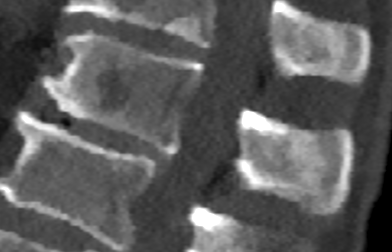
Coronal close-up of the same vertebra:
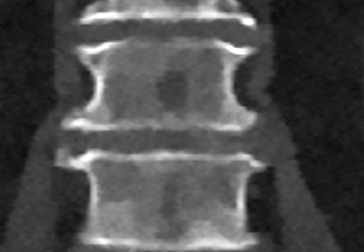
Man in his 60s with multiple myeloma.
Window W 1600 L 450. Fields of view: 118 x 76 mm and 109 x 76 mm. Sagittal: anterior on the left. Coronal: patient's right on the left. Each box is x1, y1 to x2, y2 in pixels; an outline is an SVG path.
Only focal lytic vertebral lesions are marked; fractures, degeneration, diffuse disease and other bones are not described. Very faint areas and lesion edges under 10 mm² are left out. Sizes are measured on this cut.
Sagittal and coronal CT close-ups of one vertebra, 40 keV virtual monoenergetic image; unenhanced low-dose dual-energy scan.
The pictures show the thoracic and lumbar spine.
Centered on L1. Neighbors in view: T12, L2 and L3.
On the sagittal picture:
13 by 10 mm focal osteolytic lesion, at x1=97 y1=70 x2=131 y2=110.
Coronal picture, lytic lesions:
13 by 10 mm focal osteolytic lesion, at x1=156 y1=70 x2=188 y2=109. 14 by 12 mm focal osteolytic lesion, outline M217 166L238 167L228 179L235 207H226L219 199L220 192L202 189L203 183L197 180L212 178L211 172Z.
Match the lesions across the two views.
Sagittal x1=97 y1=70 x2=131 y2=110 matches coronal x1=156 y1=70 x2=188 y2=109; AP 10 mm, transverse 10 mm, craniocaudal 12 mm.